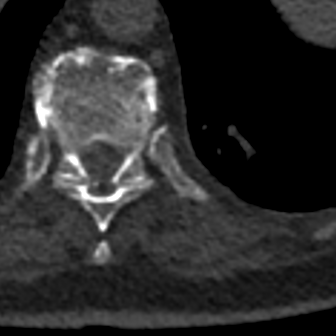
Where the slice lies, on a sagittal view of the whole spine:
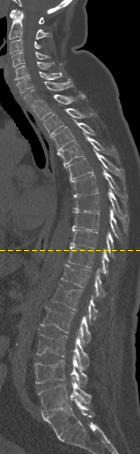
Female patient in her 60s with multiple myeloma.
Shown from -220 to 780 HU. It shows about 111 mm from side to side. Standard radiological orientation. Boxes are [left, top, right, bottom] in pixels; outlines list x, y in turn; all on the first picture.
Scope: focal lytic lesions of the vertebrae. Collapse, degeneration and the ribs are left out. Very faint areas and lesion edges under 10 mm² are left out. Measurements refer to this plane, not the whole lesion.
Top picture: transverse CT image centered on the spine, conventional image; low-dose technique without contrast.
Levels in the slice: T9 and T10.
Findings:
- Lytic lesion, 1.4 x 0.6 cm, at [64, 62, 106, 81].